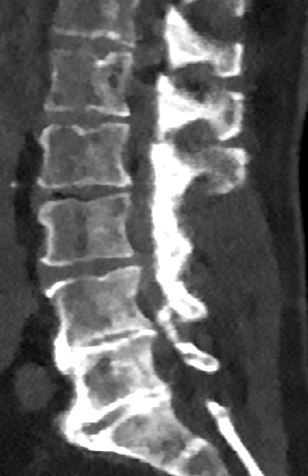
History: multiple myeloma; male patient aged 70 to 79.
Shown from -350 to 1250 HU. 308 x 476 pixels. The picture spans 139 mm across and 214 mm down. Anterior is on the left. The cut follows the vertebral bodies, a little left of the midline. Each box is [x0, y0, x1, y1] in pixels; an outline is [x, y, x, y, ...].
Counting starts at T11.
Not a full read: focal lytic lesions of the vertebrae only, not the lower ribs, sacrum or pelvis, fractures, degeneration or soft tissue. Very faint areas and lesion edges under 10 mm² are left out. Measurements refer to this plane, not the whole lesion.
Sagittal reconstruction of a spine CT, 40 keV virtual monoenergetic image; non-contrast, dual-layer spectral CT.
Levels shown: T11 to L5.
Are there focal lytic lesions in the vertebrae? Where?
7 x 5 mm lytic lesion, in 2 parts (size of the first), [108, 73, 118, 87] and [112, 62, 122, 72]. Lytic lesion, 10 x 5 mm, at [74, 231, 87, 251]. 8 x 6 mm lytic lesion, at [97, 356, 109, 373].
Summary: three lytic lesions.